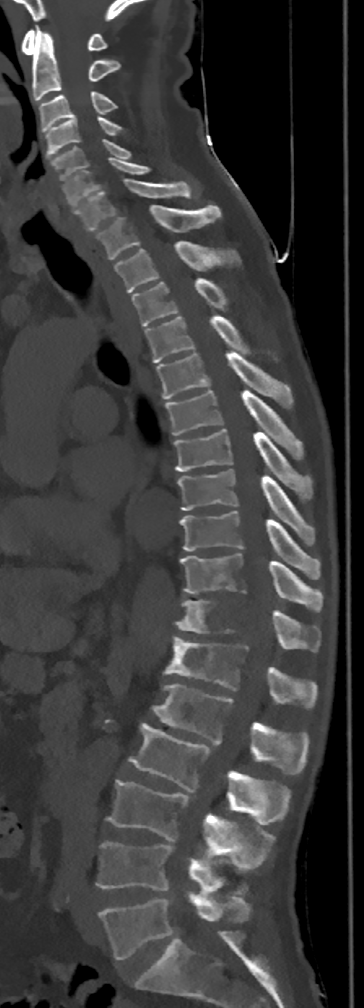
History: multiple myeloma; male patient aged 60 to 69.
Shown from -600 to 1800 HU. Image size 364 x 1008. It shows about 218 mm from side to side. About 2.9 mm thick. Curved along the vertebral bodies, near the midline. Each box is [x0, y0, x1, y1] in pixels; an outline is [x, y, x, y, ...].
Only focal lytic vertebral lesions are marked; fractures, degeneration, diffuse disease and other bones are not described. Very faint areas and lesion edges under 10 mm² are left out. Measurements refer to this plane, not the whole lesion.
Sagittal CT reformat of the spine, 40 keV virtual monoenergetic image; low-dose, no contrast.
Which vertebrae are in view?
The image shows C1 to L5.
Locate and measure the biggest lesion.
2.7 x 1.8 cm focal lytic lesion, outline [220, 601, 240, 601, 244, 604, 243, 625, 240, 630, 228, 627, 223, 629, 221, 627, 218, 630, 211, 631, 205, 624, 206, 614].
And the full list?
0.4 x 0.3 cm focal lytic lesion, at [84, 177, 89, 183].
0.7 x 0.4 cm focal lytic lesion, at [177, 328, 187, 334].
2.7 x 1.8 cm focal lytic lesion, outline [220, 601, 240, 601, 244, 604, 243, 625, 240, 630, 228, 627, 223, 629, 221, 627, 218, 630, 211, 631, 205, 624, 206, 614].
1.7 x 1.2 cm focal lytic lesion, at [184, 647, 207, 668].
1.2 x 0.9 cm focal lytic lesion, at [181, 702, 195, 721].